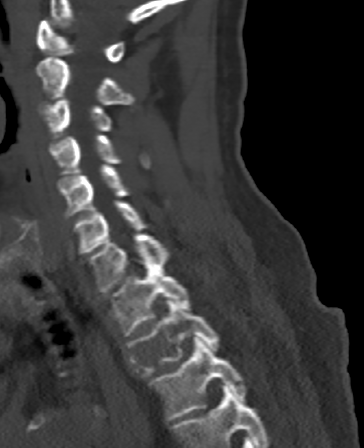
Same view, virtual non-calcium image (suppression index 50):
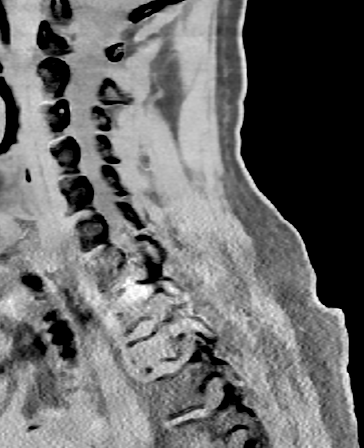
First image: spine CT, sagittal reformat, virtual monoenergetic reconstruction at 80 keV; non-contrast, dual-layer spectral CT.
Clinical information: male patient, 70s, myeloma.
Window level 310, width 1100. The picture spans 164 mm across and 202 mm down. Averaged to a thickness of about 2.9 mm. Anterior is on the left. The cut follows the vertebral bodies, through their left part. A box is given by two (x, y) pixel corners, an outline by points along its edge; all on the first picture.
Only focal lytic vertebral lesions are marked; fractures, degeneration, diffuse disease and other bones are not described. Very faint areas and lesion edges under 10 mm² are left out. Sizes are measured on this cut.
The image shows C1 to T4.
Findings:
- 2.0 x 1.3 cm focal lytic lesion, at (133, 331)-(177, 362).